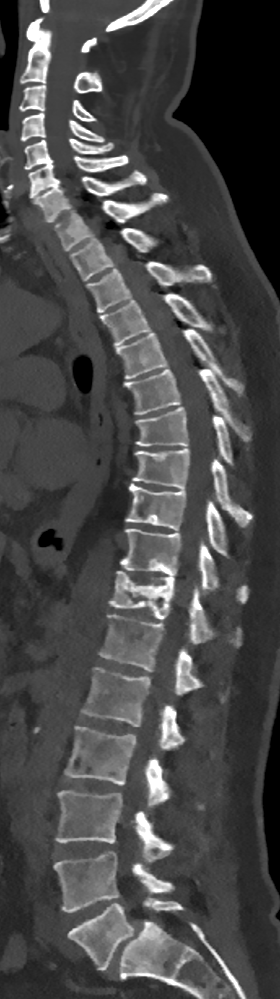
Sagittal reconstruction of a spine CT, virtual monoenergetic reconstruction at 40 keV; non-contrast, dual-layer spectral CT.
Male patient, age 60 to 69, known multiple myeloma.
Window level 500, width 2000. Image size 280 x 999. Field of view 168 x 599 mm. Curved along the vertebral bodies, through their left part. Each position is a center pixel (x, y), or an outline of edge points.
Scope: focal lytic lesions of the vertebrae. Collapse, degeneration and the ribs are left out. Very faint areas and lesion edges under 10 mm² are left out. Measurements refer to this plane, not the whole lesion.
Vertebrae in view: C1 to L5.
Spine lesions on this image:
Osteolytic lesion, 0.4 x 0.3 cm, at center (42, 174). 0.9 x 0.6 cm osteolytic lesion, at center (143, 508). Osteolytic lesion, 0.8 x 0.3 cm, seen as 2 separate areas, of which the first was measured, center (139, 599) and center (158, 602). 0.9 x 0.5 cm osteolytic lesion, at center (77, 763).
Summary: four osteolytic lesions.